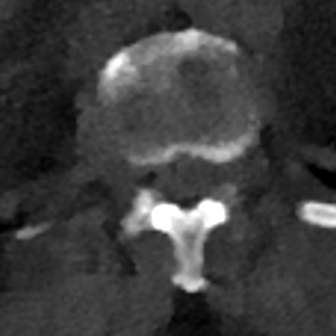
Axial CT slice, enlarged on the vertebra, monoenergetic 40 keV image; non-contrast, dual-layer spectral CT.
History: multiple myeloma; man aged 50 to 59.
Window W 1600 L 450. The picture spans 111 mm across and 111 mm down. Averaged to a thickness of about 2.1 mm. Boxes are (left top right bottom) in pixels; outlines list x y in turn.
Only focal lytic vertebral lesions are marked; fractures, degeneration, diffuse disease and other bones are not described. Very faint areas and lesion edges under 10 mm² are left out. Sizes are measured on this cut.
Region: thoracic and lumbar spine.
Spine lesions on this image:
No focal lytic lesion is marked on this image.